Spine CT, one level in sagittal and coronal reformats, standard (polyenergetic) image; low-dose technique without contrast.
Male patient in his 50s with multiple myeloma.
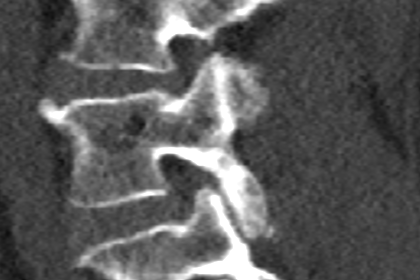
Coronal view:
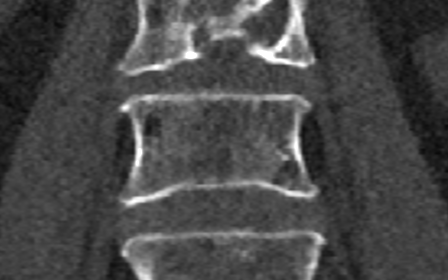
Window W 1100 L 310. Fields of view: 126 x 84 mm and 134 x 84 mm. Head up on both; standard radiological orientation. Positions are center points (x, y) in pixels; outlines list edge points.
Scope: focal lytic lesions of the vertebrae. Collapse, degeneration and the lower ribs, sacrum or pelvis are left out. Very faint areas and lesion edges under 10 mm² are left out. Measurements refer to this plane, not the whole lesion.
Region: lumbar spine.
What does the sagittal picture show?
Focal osteolytic lesion, partly visible, at center (140, 13).
Focal osteolytic lesion, 7 x 6 mm, seen as 2 separate areas, of which the first was measured, center (134, 124) and center (122, 146).
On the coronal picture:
- Focal osteolytic lesion, partly visible, at center (156, 13).
- Focal osteolytic lesion, partly visible, seen as 2 separate areas, outline (275, 0) (287, 0) (287, 21) (273, 43) (264, 38) (249, 40) (245, 48) (238, 53) (204, 51) (194, 44) (194, 34) (201, 26) (206, 30) (211, 42) (231, 38) (244, 40) (247, 33) (243, 24) (253, 17) (263, 15) and center (213, 8).
- Focal osteolytic lesion, 7 x 5 mm, at center (151, 125).
- Focal osteolytic lesion, 16 x 9 mm, outline (223, 123) (231, 123) (235, 127) (235, 133) (218, 145) (228, 149) (232, 162) (226, 174) (220, 176) (212, 163) (201, 165) (201, 161) (207, 154) (216, 151) (215, 148) (209, 147) (210, 139) (214, 129).
- Focal osteolytic lesion, 6 x 4 mm, at center (289, 169).